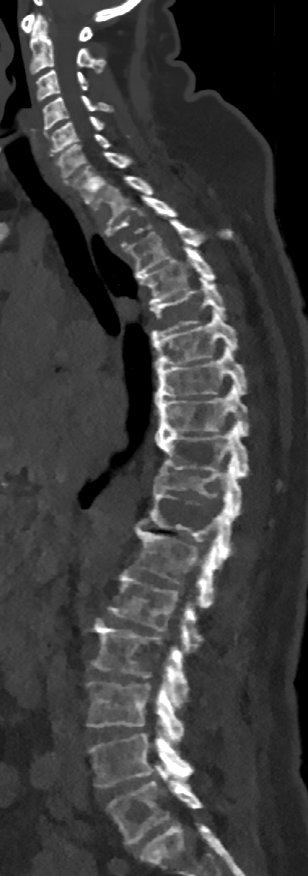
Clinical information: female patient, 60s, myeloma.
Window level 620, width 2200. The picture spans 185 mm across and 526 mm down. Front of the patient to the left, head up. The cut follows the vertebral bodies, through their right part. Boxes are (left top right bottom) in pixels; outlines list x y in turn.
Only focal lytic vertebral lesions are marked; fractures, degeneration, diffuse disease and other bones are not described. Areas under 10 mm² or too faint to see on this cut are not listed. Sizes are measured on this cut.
Sagittal CT reformat of the spine, virtual monoenergetic reconstruction at 40 keV; low-dose technique without contrast.
Levels shown: C1 to L5.
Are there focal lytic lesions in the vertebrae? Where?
5 x 3 mm focal osteolytic lesion, at (34 45 39 52).
12 x 9 mm focal osteolytic lesion, at (96 201 111 220).
20 x 13 mm focal osteolytic lesion, outline (129 211 135 211 139 216 145 220 146 224 144 226 136 228 131 234 116 235 116 232 118 230 129 225).
10 x 6 mm focal osteolytic lesion, in 2 parts (size of the first), (134 244 148 254) and (140 254 152 267).
10 x 6 mm focal osteolytic lesion, at (153 275 162 290).
6 x 5 mm focal osteolytic lesion, at (173 268 180 276).
34 x 14 mm focal osteolytic lesion, outline (194 295 201 298 201 301 197 303 199 309 194 319 179 320 164 329 154 328 155 321 163 317 162 310 166 307 186 302).
14 x 9 mm focal osteolytic lesion, at (163 343 183 360).
11 x 6 mm focal osteolytic lesion, at (197 335 209 350).
10 x 7 mm focal osteolytic lesion, at (193 368 209 379).
9 x 6 mm focal osteolytic lesion, at (170 417 184 426).
12 x 7 mm focal osteolytic lesion, at (194 404 206 423).
24 x 15 mm focal osteolytic lesion, outline (180 440 183 440 186 443 210 443 212 447 212 461 202 465 198 465 196 462 189 462 186 458 178 454 176 450 176 444).
6 x 3 mm focal osteolytic lesion, at (166 476 173 483).
6 x 6 mm focal osteolytic lesion, at (204 482 214 491).
30 x 17 mm focal osteolytic lesion, outline (163 498 183 500 186 505 194 504 197 506 198 518 196 524 200 528 194 530 191 526 180 523 173 525 168 524 167 520 160 514 160 500).
12 x 8 mm focal osteolytic lesion, at (171 544 189 556).
16 x 7 mm focal osteolytic lesion, in 4 parts (size of the first), (120 584 139 606), (147 594 154 607), (157 615 162 624) and (142 609 147 614).
18 x 13 mm focal osteolytic lesion, in 2 parts (size of the first), (130 641 155 670) and (108 637 127 664).
4 x 3 mm focal osteolytic lesion, at (96 685 102 690).
17 x 14 mm focal osteolytic lesion, at (125 799 152 824).